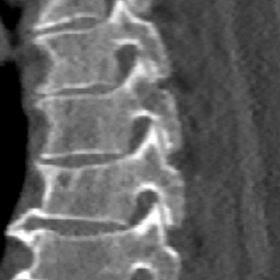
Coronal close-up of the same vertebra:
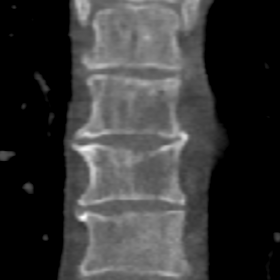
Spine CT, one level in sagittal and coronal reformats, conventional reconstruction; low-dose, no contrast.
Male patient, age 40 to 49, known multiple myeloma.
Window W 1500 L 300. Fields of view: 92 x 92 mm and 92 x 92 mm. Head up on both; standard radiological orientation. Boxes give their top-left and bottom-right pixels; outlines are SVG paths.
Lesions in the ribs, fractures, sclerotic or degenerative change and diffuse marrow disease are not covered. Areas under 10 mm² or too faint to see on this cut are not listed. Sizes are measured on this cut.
Region: thoracic spine.
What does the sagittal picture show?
11 x 7 mm focal lytic lesion, at x1=63 y1=127 x2=96 y2=147.
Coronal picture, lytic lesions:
- 10 x 5 mm focal lytic lesion, at x1=154 y1=25 x2=169 y2=51.
- 13 x 9 mm focal lytic lesion, at x1=134 y1=102 x2=169 y2=131.
- 13 x 12 mm focal lytic lesion, at x1=134 y1=155 x2=169 y2=195.